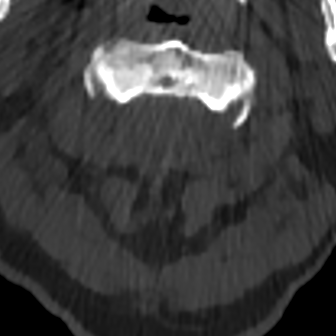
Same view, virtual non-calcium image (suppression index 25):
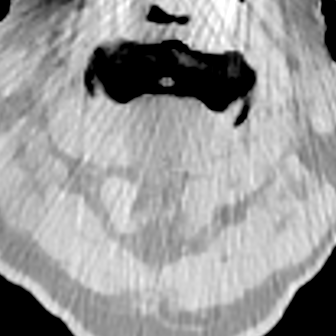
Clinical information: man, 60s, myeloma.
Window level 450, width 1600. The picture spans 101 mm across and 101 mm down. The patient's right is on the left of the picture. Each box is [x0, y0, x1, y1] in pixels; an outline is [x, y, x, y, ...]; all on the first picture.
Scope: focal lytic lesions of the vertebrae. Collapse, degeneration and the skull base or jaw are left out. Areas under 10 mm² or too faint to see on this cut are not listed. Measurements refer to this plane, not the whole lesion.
Top picture: axial CT slice, enlarged on the vertebra, virtual monoenergetic reconstruction at 40 keV; non-contrast, dual-layer spectral CT.
Level: C2.
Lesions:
| Label | Size on this cut | Position |
|---|---|---|
| focal lytic lesion | 5 x 3 mm | [160, 77, 176, 86] |
| focal lytic lesion | 6 x 2 mm | [176, 51, 191, 65] |